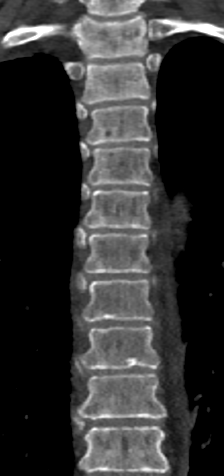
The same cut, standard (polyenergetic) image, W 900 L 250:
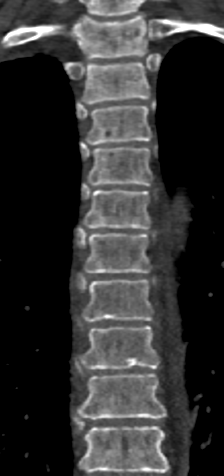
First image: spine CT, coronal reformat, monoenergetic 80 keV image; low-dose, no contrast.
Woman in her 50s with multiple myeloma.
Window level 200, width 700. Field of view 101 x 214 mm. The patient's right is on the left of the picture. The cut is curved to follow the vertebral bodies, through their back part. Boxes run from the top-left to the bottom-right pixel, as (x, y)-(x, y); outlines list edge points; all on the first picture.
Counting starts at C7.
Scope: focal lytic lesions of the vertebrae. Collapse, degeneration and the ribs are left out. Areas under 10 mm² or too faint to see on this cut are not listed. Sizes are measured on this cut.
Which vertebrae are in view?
The image shows C7 to T10.
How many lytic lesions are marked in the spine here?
One osteolytic lesion.
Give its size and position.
Osteolytic lesion, 8 mm, at (131, 244)-(137, 260).